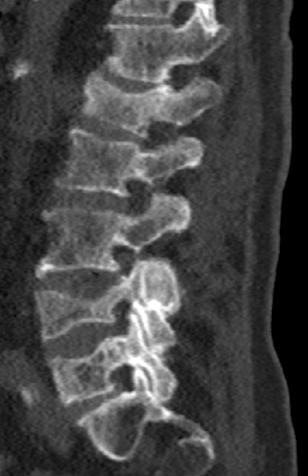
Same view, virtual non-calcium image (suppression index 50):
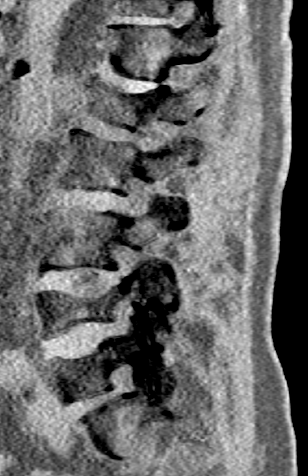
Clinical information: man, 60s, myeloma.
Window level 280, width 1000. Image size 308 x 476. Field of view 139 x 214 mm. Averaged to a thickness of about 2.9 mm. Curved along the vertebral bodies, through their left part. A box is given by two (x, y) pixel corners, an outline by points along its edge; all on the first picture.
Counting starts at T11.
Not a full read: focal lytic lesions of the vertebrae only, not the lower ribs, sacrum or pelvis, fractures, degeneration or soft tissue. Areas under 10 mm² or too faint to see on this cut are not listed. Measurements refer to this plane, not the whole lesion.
Top picture: sagittal CT reformat of the spine, virtual monoenergetic reconstruction at 80 keV; low-dose technique without contrast.
Levels shown: T11 to L5.
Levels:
T11: (112, 0)-(217, 29)
T12: (107, 8)-(230, 82)
L1: (83, 73)-(220, 136)
L2: (55, 129)-(202, 196)
L3: (36, 193)-(190, 313)
L4: (36, 259)-(176, 352)
L5: (49, 315)-(176, 404)
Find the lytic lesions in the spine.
[{"label": "osteolytic lesion", "size": "11 mm", "location": "(148, 45)-(170, 59)"},
{"label": "osteolytic lesion", "size": "26 mm", "location": "outline (73, 211) (75, 214) (84, 216) (88, 212) (97, 215) (104, 223) (104, 238) (96, 245) (84, 245) (81, 252) (74, 254) (72, 263) (64, 263) (59, 256) (59, 248) (65, 246) (66, 242) (70, 240) (70, 216)"},
{"label": "osteolytic lesion", "size": "13 mm", "location": "(58, 311)-(84, 324)"}]